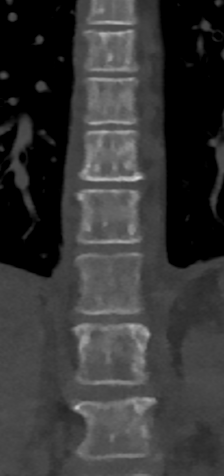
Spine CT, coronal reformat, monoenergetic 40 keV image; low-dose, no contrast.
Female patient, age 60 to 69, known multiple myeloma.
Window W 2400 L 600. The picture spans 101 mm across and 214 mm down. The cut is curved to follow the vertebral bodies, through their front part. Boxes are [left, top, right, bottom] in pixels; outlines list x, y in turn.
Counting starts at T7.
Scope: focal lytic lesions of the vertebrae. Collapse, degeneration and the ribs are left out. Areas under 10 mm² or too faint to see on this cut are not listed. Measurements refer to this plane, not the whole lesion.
The image shows T7 to L2.
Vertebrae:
T7: [87, 0, 135, 23]
T8: [84, 30, 137, 71]
T9: [84, 78, 137, 124]
T10: [80, 131, 142, 180]
T11: [77, 189, 140, 243]
T12: [75, 253, 141, 313]
L1: [73, 324, 148, 384]
L2: [73, 397, 154, 459]
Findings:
- Focal osteolytic lesion, 6 by 4 mm, at [93, 226, 102, 237].
- Focal osteolytic lesion, 5 by 3 mm, at [91, 331, 101, 337].
- Focal osteolytic lesion, 14 by 9 mm, seen as 2 separate areas, of which the first was measured, outline [112, 353, 122, 357, 124, 362, 129, 365, 129, 376, 127, 379, 117, 378, 113, 375, 112, 371, 114, 368, 110, 365, 112, 363] and [117, 336, 133, 350].